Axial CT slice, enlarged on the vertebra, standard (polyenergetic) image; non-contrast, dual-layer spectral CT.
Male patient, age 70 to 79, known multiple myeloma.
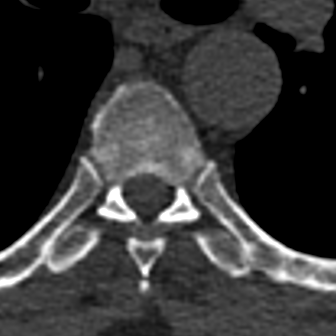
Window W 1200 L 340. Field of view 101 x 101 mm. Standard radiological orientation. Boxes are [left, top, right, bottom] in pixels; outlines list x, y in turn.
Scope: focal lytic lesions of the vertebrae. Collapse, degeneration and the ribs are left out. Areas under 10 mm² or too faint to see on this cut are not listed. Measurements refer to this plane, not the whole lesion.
Thoracic spine.
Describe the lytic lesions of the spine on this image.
No lytic lesion is recorded on this cut.